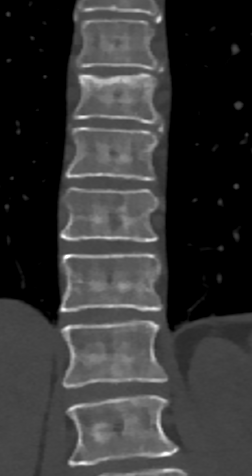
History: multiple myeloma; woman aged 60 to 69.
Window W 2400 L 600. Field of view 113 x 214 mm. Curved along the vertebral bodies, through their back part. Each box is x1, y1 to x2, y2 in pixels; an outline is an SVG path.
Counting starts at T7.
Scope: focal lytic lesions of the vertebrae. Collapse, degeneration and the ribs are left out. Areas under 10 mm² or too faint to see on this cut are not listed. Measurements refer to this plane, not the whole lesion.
Coronal reconstruction of a spine CT, monoenergetic 40 keV image; low-dose, no contrast.
Levels shown: T7 to L3.
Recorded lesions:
[{"label": "osteolytic lesion", "size": "8 x 5 mm", "location": "x1=109 y1=213 x2=121 y2=228"},
{"label": "osteolytic lesion", "size": "5 x 3 mm", "location": "x1=83 y1=416 x2=90 y2=424"}]